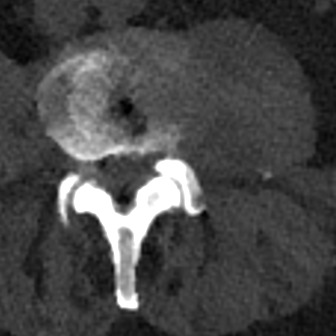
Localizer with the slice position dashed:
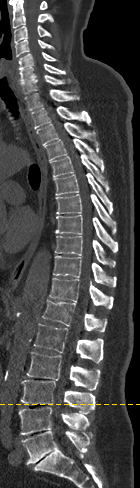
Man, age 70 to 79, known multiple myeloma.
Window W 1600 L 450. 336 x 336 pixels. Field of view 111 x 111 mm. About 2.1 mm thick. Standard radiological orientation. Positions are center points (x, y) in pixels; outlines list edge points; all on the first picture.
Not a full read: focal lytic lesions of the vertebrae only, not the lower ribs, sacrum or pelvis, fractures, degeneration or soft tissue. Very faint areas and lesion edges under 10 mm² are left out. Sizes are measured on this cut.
Top picture: transverse CT image centered on the spine, 40 keV virtual monoenergetic image; low-dose technique without contrast.
The slice cuts parts of L3 and L4.
Spine lesions on this image:
No lytic lesion is recorded on this cut.